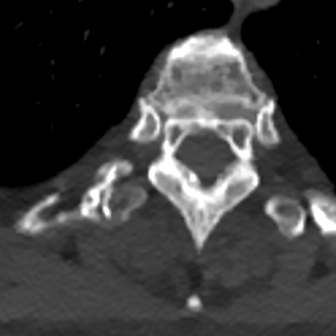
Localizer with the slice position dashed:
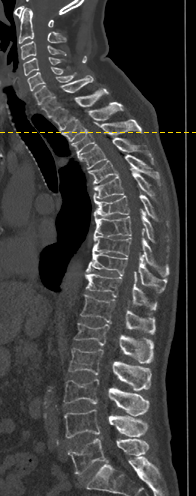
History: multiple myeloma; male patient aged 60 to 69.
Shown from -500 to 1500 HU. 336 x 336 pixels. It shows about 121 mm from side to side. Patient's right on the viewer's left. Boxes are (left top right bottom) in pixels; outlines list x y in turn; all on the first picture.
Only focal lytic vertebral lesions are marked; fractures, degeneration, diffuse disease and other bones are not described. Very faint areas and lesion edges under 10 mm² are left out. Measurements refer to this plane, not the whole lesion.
Top picture: spine CT, axial close-up, virtual monoenergetic reconstruction at 40 keV; low-dose technique without contrast.
Levels in the slice: T2, T3 and T4.
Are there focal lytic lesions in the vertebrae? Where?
5 mm lytic lesion, at (173 68 180 80). 4 mm lytic lesion, at (211 81 221 91). 7 mm lytic lesion, in 2 parts (size of the first), (228 62 243 80) and (236 84 256 99). 6 mm lytic lesion, at (233 130 244 145).
In all, four lytic lesions on this image.